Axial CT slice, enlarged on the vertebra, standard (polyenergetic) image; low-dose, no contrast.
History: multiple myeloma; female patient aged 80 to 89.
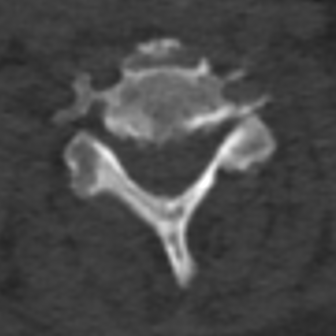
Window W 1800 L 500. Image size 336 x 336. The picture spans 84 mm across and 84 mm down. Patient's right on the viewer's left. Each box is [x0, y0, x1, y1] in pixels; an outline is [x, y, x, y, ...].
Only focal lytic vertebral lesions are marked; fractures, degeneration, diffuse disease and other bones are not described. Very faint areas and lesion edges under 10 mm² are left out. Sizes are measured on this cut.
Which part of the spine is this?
The slice lies in the cervical spine.
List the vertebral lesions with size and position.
No focal lytic lesion is marked on this image.